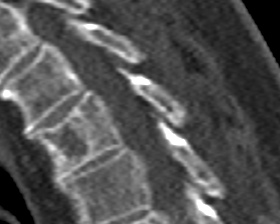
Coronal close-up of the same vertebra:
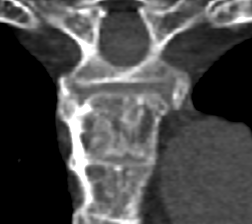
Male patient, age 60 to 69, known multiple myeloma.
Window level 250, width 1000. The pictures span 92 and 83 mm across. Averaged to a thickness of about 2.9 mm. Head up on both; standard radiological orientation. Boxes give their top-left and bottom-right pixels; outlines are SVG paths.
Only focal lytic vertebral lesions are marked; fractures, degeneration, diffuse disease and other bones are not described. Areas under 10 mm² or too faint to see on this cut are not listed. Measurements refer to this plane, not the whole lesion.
Two enlarged CT reformats of a vertebra, sagittal then coronal, conventional reconstruction; unenhanced low-dose dual-energy scan.
Thoracic spine.
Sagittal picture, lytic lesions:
Focal lytic lesion, 6 mm, at x1=33 y1=96 x2=50 y2=111. 4 mm focal lytic lesion, at x1=39 y1=62 x2=50 y2=73. Focal lytic lesion, 12 mm, at x1=54 y1=126 x2=86 y2=156.
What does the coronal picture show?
11 mm focal lytic lesion, at x1=81 y1=116 x2=93 y2=150. 6 mm focal lytic lesion, at x1=112 y1=118 x2=125 y2=135. Focal lytic lesion, 13 mm, outline M146 109H149L152 114L151 130L144 142H130L129 136L137 133L138 125L143 120Z. 8 mm focal lytic lesion, at x1=93 y1=182 x2=110 y2=202.
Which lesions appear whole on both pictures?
The lesion at x1=54 y1=126 x2=86 y2=156 (sagittal) is the one at x1=129 y1=109 x2=152 y2=142 (coronal): 11 mm front to back, 8 mm side to side, 11 mm tall.